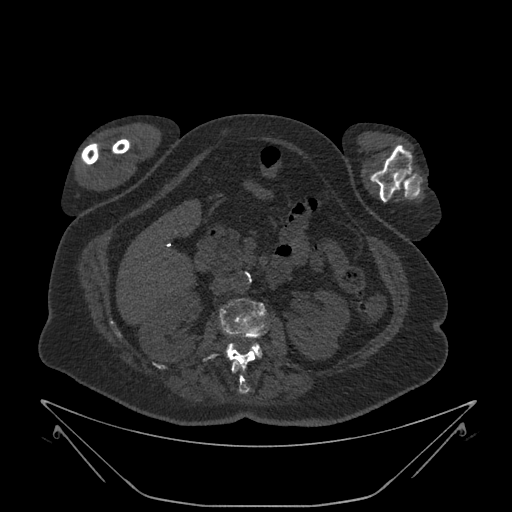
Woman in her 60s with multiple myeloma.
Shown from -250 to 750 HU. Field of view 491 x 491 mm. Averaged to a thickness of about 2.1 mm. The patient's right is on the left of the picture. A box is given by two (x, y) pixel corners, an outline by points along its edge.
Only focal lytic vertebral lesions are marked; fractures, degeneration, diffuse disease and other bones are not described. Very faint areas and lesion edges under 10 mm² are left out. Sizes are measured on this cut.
Axial CT slice of the trunk, standard (polyenergetic) image; unenhanced low-dose dual-energy scan.
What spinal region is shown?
Lumbar spine.
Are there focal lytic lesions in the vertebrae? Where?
- 24 mm focal osteolytic lesion, at (224, 306)-(235, 330).